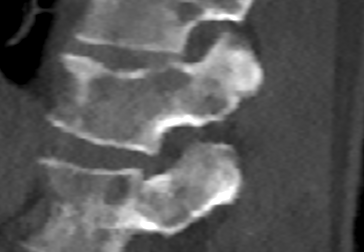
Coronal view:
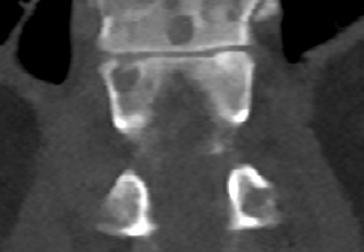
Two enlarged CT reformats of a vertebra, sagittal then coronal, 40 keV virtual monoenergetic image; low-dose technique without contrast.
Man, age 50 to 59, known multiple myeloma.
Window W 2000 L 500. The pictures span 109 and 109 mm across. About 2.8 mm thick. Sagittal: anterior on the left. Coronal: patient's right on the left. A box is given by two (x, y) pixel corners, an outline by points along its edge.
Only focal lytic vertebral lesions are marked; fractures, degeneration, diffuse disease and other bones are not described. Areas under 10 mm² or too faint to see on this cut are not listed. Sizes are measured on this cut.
Region: thoracic and lumbar spine.
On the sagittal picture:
0.8 x 0.6 cm lytic lesion, at (177, 2)-(201, 21). Lytic lesion, 1.0 x 0.7 cm, at (89, 76)-(115, 102). Lytic lesion, 1.3 x 0.7 cm, at (147, 68)-(189, 95). 1.0 x 0.6 cm lytic lesion, at (104, 175)-(127, 203).
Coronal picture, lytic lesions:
Lytic lesion, 0.9 x 0.8 cm, at (112, 66)-(140, 92).
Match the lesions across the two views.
The lesion at (147, 68)-(189, 95) (sagittal) is the one at (112, 66)-(140, 92) (coronal): 13 mm front to back, 8 mm side to side, 8 mm tall.